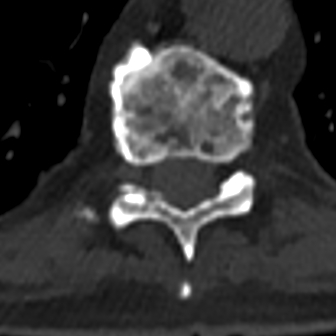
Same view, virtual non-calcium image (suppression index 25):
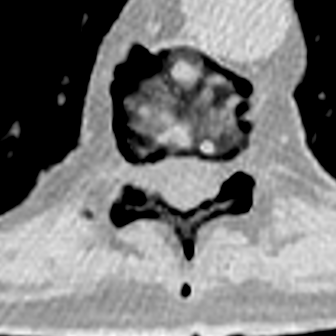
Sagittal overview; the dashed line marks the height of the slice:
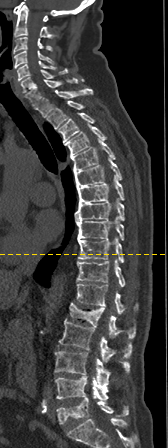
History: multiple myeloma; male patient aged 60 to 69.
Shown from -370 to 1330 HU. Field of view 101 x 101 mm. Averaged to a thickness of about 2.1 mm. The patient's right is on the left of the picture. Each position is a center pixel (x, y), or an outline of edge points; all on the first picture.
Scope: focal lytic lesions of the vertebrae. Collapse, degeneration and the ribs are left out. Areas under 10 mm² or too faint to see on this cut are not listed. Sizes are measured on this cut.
Top picture: axial CT of the spine, zoomed in, monoenergetic 40 keV image; unenhanced low-dose dual-energy scan.
The slice passes through T10.
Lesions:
Osteolytic lesion, 9 x 5 mm, at center (185, 72). 4 x 3 mm osteolytic lesion, at center (206, 146).
Summary: two osteolytic lesions. The largest measures 9 x 5 mm.